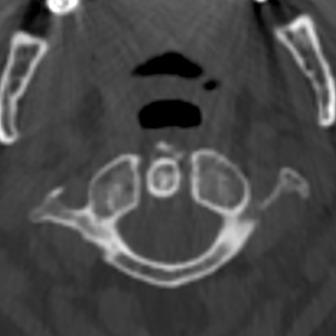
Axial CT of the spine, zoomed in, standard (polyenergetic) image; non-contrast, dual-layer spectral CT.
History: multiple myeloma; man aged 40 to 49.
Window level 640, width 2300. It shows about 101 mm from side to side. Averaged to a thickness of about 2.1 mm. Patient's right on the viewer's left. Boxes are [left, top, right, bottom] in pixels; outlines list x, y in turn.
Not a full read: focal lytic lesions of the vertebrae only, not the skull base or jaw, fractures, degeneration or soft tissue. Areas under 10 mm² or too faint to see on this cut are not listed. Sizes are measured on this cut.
Levels in the slice: C1 and C2.
Findings:
No focal lytic lesion is marked on this image.